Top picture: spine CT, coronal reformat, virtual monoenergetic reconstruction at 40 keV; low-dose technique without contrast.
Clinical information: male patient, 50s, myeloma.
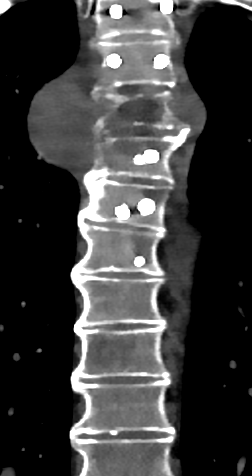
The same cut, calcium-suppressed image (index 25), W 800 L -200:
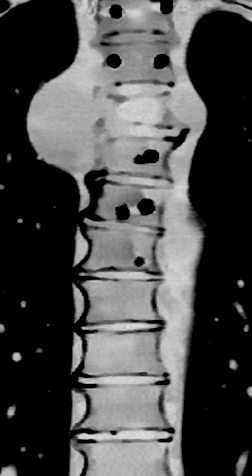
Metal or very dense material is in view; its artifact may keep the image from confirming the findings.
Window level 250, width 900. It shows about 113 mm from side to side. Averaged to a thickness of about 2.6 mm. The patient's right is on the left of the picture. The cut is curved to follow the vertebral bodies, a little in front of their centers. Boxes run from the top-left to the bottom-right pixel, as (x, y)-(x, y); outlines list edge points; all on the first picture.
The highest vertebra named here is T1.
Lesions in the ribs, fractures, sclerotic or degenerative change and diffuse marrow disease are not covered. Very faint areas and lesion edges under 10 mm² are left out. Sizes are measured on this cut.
Vertebrae in view: T1 to T10.
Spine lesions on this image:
Osteolytic lesion, 25 x 14 mm, at (86, 335)-(134, 367).